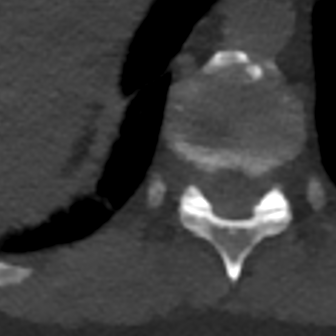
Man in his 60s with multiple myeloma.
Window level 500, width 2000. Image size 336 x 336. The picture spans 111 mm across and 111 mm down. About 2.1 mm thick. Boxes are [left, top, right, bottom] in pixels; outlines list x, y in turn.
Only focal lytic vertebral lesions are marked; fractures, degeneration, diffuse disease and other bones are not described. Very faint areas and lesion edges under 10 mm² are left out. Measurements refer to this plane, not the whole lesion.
Spine CT, axial close-up, virtual monoenergetic reconstruction at 40 keV; low-dose, no contrast.
The slice lies in the thoracic spine.
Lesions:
No lytic lesion was outlined on this cut.